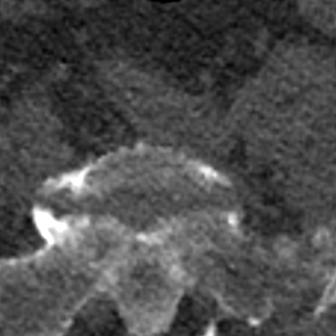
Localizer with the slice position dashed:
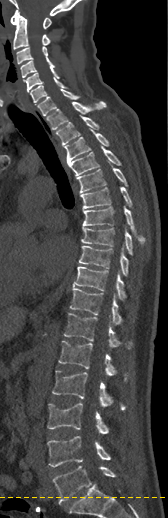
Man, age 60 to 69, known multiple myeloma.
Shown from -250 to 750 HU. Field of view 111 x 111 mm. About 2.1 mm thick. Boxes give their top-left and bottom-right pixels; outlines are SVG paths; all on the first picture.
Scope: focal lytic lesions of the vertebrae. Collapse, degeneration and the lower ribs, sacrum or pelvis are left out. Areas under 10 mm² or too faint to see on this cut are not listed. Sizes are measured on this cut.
Top picture: axial CT slice, enlarged on the vertebra, standard (polyenergetic) image; non-contrast, dual-layer spectral CT.
The slice passes through L5.
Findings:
No focal lytic lesion is marked on this image.